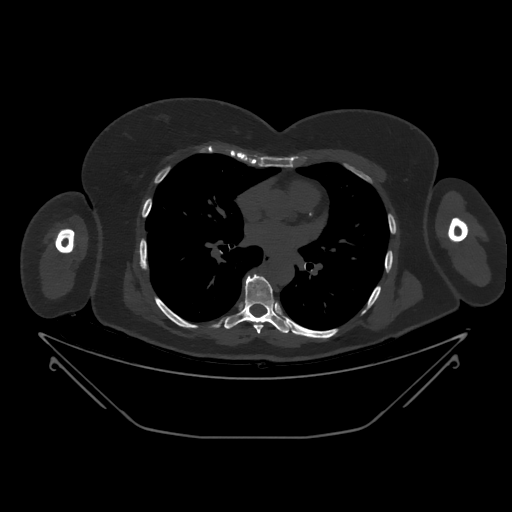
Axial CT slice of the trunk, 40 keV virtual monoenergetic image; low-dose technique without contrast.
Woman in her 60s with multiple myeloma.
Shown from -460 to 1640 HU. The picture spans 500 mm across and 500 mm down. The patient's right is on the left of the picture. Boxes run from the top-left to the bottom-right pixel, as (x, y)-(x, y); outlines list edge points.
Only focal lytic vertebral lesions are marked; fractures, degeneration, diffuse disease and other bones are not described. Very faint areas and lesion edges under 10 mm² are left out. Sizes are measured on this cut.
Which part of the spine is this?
The slice lies in the thoracic spine.
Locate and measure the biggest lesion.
No lytic lesion was outlined on this cut.